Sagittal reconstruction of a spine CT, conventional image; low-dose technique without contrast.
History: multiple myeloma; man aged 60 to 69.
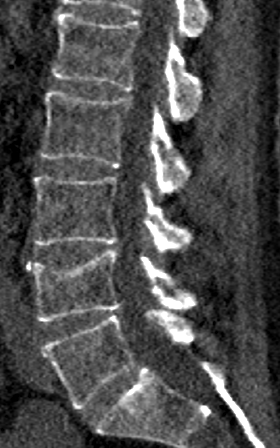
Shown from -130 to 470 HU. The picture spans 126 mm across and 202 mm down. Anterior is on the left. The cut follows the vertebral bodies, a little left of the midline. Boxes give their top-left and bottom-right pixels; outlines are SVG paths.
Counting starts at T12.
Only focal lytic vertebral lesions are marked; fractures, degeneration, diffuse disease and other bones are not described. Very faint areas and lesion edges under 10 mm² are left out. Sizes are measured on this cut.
The image shows T12 to L5.
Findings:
6 x 4 mm focal lytic lesion, at x1=73 y1=25 x2=84 y2=36. Focal lytic lesion, 20 x 11 mm, outline M106 267H109V271H104L107 280V283L104 286L109 292L99 293L88 298L77 296L85 293L89 288L87 283L89 280L88 278L91 277V279L94 280V276H100L101 274L98 272H103Z. Focal lytic lesion, 16 x 10 mm, outline M102 338L116 340L118 342L116 345L122 347L126 362L120 368H113L117 354L107 355L100 352L97 348L102 344Z.
Summary: three focal lytic lesions. The largest measures 20 x 11 mm.